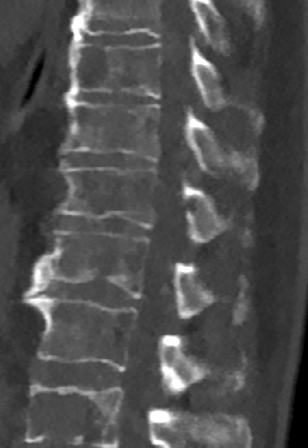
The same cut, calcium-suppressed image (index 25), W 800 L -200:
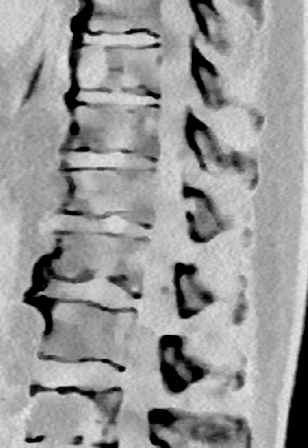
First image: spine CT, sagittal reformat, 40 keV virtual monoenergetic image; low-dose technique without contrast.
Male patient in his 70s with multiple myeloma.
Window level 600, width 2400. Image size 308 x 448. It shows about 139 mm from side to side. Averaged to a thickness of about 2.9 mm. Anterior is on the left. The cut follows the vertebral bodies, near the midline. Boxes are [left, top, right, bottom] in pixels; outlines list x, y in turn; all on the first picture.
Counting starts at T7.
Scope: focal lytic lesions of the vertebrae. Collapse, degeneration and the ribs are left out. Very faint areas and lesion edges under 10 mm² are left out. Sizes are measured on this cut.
Levels shown: T7 to L2.
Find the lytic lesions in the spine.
Focal osteolytic lesion, 1.9 x 1.3 cm, outline [89, 47, 96, 47, 103, 50, 107, 64, 107, 75, 103, 81, 99, 81, 95, 87, 83, 87, 78, 70, 82, 60, 82, 52, 85, 48].
Focal osteolytic lesion, 0.9 x 0.7 cm, at [121, 66, 136, 84].
Focal osteolytic lesion, 0.9 x 0.5 cm, at [82, 172, 96, 190].
Focal osteolytic lesion, 1.2 x 0.9 cm, outline [108, 248, 114, 252, 116, 261, 111, 272, 104, 274, 100, 271, 95, 260, 98, 256, 107, 251].
Focal osteolytic lesion, 3.5 x 2.2 cm, seen as 2 separate areas, of which the first was measured, outline [38, 393, 74, 393, 89, 399, 95, 405, 92, 414, 101, 414, 92, 421, 100, 428, 101, 438, 87, 442, 82, 434, 57, 438, 48, 431, 34, 433, 30, 409] and [106, 430, 115, 440].
Focal osteolytic lesion, partly visible, at [186, 438, 194, 447].